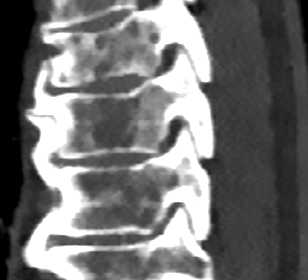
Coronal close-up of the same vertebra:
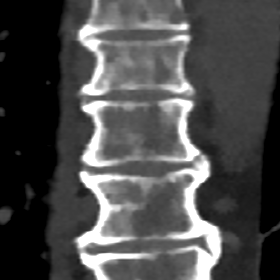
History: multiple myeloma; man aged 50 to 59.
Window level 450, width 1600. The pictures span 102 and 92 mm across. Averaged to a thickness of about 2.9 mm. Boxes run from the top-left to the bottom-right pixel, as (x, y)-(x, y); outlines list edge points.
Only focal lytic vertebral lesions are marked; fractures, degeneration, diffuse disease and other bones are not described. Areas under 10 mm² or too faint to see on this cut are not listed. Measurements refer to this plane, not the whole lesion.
Two enlarged CT reformats of a vertebra, sagittal then coronal, monoenergetic 40 keV image; low-dose, no contrast.
Thoracic spine.
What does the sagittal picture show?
Focal lytic lesion, partly visible, at (75, 0)-(114, 12).
Focal lytic lesion, 7 x 4 mm, at (95, 60)-(111, 75).
Focal lytic lesion, 6 x 4 mm, at (96, 33)-(110, 48).
Focal lytic lesion, 4 x 3 mm, at (127, 24)-(137, 35).
Focal lytic lesion, 23 x 17 mm, outline (97, 98) (139, 100) (137, 107) (131, 112) (126, 128) (134, 136) (128, 146) (96, 146) (90, 129) (83, 134) (78, 133) (78, 126) (89, 128) (92, 121) (86, 117) (75, 118) (75, 101) (81, 100) (88, 108).
Focal lytic lesion, 26 x 14 mm, seen as 2 separate areas, of which the first was measured, (90, 184)-(160, 226) and (81, 173)-(121, 196).
Focal lytic lesion, partly visible, seen as 2 separate areas, outline (93, 251) (113, 252) (105, 257) (111, 260) (109, 264) (112, 267) (119, 268) (119, 270) (107, 272) (105, 279) (95, 279) (95, 274) (84, 261) (78, 258) and outline (125, 251) (130, 251) (137, 257) (138, 263) (132, 268) (139, 272) (150, 259) (155, 259) (160, 267) (144, 279) (132, 279) (127, 275) (125, 266) (121, 264) (118, 257).
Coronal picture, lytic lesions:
Focal lytic lesion, 5 x 4 mm, at (170, 10)-(183, 23).
Focal lytic lesion, 6 x 5 mm, at (102, 44)-(117, 61).
Focal lytic lesion, 10 x 5 mm, at (155, 52)-(169, 83).
Focal lytic lesion, 27 x 16 mm, seen as 2 separate areas, of which the first was measured, outline (145, 101) (156, 101) (160, 107) (160, 124) (166, 129) (173, 126) (177, 131) (176, 147) (171, 154) (143, 149) (146, 138) (131, 129) (103, 125) (104, 108) (113, 106) (131, 112) (139, 106) (146, 106) and (103, 134)-(131, 158).
Focal lytic lesion, 21 x 16 mm, at (129, 183)-(188, 236).
Focal lytic lesion, partly visible, at (106, 253)-(194, 279).